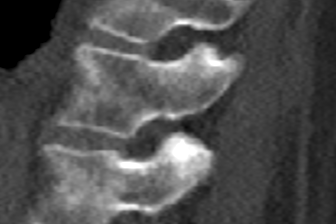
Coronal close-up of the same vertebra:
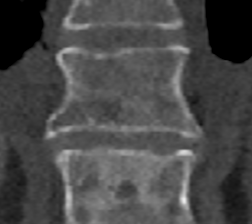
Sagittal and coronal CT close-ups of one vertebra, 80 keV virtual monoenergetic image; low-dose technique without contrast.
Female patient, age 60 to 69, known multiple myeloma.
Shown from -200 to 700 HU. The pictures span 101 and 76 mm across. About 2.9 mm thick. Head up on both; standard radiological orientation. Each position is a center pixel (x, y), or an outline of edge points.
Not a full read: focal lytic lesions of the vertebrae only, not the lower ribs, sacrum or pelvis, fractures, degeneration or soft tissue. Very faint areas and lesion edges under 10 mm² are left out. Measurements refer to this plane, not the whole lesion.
The pictures show the thoracic and lumbar spine.
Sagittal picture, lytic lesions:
| Label | Size on this cut | Position |
|---|---|---|
| lytic lesion | 11 x 6 mm | center (110, 116) |
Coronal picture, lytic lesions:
| Finding | Size | Location |
|---|---|---|
| lytic lesion | 10 x 6 mm | center (68, 115) |
| lytic lesion | 10 x 6 mm | center (104, 110) |
| lytic lesion | 5 x 3 mm | center (164, 59) |
| lytic lesion | partly shown | center (81, 215) |
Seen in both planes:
The lesion at center (110, 116) (sagittal) is the one at center (68, 115) (coronal): 10 mm front to back, 9 mm side to side, 7 mm tall.